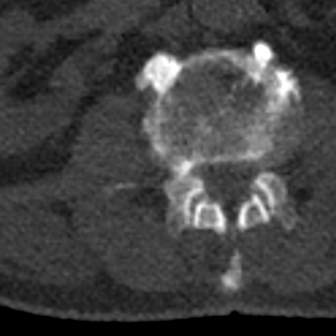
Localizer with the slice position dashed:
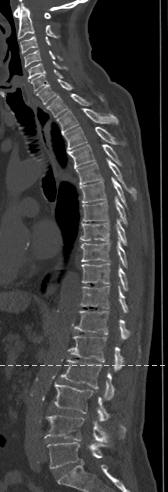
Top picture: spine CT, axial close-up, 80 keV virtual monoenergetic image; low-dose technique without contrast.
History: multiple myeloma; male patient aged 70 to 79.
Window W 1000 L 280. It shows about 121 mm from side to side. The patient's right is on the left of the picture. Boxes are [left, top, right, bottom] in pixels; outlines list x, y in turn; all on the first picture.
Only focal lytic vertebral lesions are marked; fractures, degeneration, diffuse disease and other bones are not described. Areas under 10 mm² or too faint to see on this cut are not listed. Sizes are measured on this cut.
The slice cuts parts of L1 and L2.
Vertebra: [138, 42, 297, 233].
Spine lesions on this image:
- 12 by 8 mm focal osteolytic lesion, outline [214, 66, 224, 72, 240, 73, 240, 78, 230, 86, 231, 92, 228, 93, 223, 87, 219, 87, 219, 81, 209, 75, 209, 70].